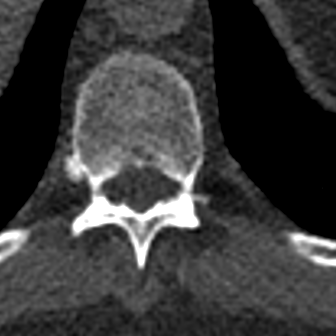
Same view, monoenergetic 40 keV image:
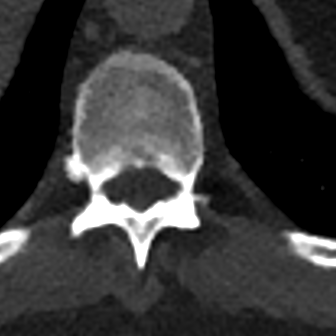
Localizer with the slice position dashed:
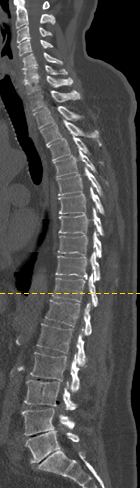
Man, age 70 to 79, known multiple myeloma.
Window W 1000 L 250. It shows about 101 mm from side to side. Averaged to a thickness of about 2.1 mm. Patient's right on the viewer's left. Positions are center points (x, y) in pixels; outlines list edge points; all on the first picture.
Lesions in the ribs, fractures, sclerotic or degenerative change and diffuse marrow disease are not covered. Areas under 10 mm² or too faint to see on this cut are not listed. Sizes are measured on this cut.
First image: axial CT of the spine, zoomed in, standard (polyenergetic) image; non-contrast, dual-layer spectral CT.
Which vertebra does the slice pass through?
The slice passes through T11.
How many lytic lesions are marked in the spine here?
No focal lytic lesion is marked on this image.